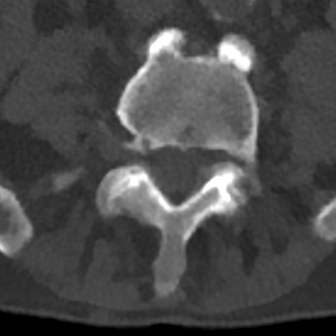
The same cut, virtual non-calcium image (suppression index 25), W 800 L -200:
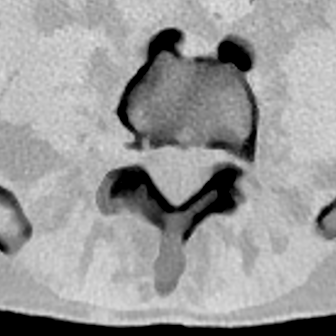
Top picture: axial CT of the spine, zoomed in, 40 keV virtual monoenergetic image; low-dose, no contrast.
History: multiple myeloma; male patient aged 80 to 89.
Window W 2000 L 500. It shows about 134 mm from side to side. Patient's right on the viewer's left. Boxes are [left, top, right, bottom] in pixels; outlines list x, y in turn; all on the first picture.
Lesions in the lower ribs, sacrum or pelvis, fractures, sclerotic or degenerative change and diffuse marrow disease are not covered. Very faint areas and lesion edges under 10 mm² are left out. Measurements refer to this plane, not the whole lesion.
Region: lumbar spine.
Levels in the slice: L4 and L5.
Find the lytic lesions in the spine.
No lytic lesion was outlined on this cut.